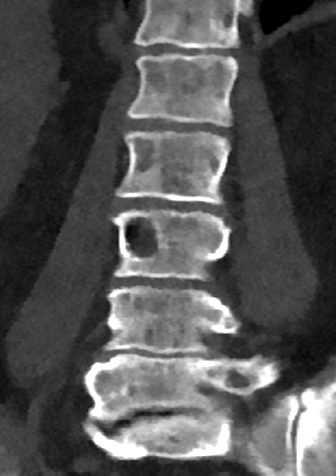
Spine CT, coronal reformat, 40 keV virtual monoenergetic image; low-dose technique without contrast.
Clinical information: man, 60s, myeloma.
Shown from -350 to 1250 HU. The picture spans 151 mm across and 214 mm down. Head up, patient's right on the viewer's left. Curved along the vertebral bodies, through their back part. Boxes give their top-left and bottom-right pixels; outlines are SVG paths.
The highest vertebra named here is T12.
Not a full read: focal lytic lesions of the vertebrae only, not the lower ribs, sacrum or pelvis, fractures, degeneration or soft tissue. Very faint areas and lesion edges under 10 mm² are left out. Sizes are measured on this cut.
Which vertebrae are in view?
Levels shown: T12 to L5.
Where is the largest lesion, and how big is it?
Focal lytic lesion, 1.8 x 1.4 cm, at x1=125 y1=218 x2=157 y2=256.
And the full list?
- Focal lytic lesion, 0.7 x 0.4 cm, at x1=223 y1=12 x2=231 y2=26.
- Focal lytic lesion, 1.8 x 1.4 cm, at x1=125 y1=218 x2=157 y2=256.